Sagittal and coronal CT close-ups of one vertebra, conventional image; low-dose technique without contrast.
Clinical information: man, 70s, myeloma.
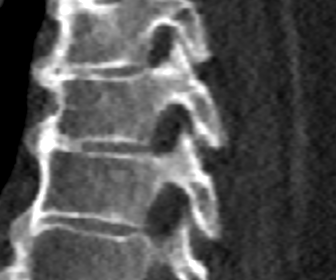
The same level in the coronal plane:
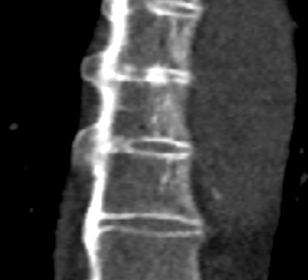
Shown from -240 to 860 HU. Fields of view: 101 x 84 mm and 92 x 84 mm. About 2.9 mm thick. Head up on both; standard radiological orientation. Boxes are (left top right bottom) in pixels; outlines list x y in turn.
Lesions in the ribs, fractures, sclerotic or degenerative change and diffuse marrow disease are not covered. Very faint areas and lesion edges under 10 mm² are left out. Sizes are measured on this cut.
The pictures show the thoracic spine.
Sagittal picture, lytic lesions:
Osteolytic lesion, partly visible, at (33 230 74 279).
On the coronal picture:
10 mm osteolytic lesion, at (114 111 146 136). 8 mm osteolytic lesion, seen as 2 separate areas, of which the first was measured, (111 238 138 262) and (111 266 123 279).